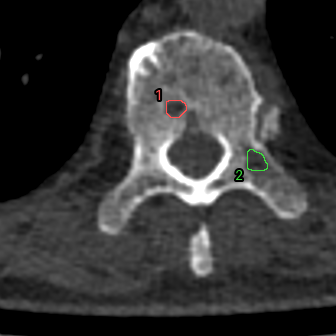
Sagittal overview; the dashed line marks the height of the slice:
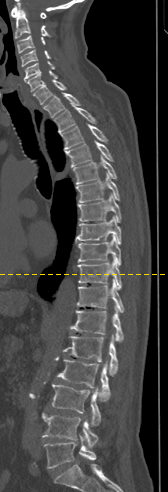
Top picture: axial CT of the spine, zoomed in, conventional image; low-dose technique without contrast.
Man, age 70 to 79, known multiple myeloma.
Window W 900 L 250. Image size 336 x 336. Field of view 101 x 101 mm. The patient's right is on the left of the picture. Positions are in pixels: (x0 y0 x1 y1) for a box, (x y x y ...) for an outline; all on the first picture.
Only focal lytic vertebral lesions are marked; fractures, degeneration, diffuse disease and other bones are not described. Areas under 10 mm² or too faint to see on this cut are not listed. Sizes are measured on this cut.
Levels in the slice: T9 and T10.
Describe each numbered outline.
1. Focal lytic lesion, 0.6 x 0.5 cm, at (167 101 185 116).
2. Focal lytic lesion, 0.7 x 0.5 cm, at (248 150 266 169).